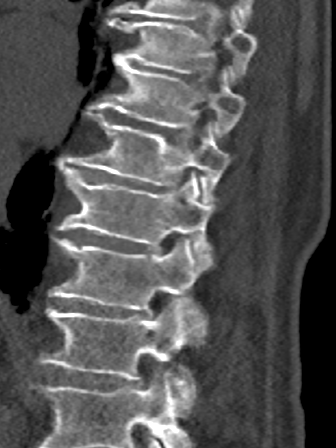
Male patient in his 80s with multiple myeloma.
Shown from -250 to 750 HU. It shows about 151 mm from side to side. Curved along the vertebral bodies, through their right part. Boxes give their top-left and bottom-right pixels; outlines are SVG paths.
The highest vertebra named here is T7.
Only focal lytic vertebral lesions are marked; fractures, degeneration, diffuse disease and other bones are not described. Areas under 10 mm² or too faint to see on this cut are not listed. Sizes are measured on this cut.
Sagittal CT reformat of the spine, standard (polyenergetic) image; low-dose technique without contrast.
The image shows T7 to L2.
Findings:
- 7 x 6 mm focal lytic lesion, at x1=187 y1=210 x2=199 y2=223.